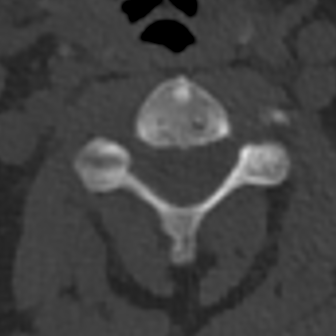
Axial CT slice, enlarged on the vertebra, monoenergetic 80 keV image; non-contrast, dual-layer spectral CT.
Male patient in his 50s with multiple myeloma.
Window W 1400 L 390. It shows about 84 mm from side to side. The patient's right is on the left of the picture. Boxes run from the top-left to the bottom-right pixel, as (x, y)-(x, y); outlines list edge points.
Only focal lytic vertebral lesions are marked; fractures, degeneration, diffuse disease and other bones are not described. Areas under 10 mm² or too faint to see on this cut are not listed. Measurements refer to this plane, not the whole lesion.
Region: cervical spine.
The slice cuts parts of C3 and C4.
C3 lies at (75, 79)-(289, 265).
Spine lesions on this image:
No focal lytic lesion is marked on this image.